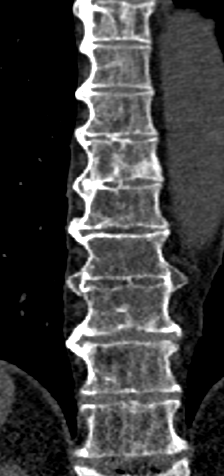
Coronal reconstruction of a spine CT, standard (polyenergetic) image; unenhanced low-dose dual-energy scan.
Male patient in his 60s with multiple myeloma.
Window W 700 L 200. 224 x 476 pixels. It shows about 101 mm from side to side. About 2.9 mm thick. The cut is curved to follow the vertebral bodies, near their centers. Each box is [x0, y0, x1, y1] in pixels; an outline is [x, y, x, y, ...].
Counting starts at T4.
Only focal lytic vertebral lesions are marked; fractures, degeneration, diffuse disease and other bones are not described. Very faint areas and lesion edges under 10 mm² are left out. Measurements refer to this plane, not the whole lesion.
Vertebrae in view: T4 to L1.
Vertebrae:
T4: [80, 0, 154, 43]
T5: [80, 43, 150, 89]
T6: [76, 90, 155, 136]
T7: [76, 137, 162, 184]
T8: [69, 184, 167, 231]
T9: [71, 231, 180, 280]
T10: [69, 276, 185, 340]
T11: [68, 340, 180, 394]
T12: [75, 399, 187, 457]
L1: [75, 460, 189, 475]
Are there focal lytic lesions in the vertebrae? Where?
Osteolytic lesion, 6 x 4 mm, at [93, 12, 102, 24].
Osteolytic lesion, 9 x 4 mm, at [113, 14, 124, 33].
Osteolytic lesion, 12 x 5 mm, at [133, 9, 143, 33].
Osteolytic lesion, 5 x 3 mm, at [101, 70, 109, 77].
Osteolytic lesion, 8 x 2 mm, at [139, 61, 143, 77].
Osteolytic lesion, 7 x 5 mm, seen as 2 separate areas, of which the first was measured, [110, 119, 120, 131] and [95, 117, 104, 132].
Osteolytic lesion, 13 x 5 mm, at [101, 145, 111, 172].
Osteolytic lesion, 14 x 11 mm, seen as 3 separate areas, of which the first was measured, [91, 192, 119, 216], [118, 191, 137, 204] and [90, 216, 100, 224].
Osteolytic lesion, 32 x 17 mm, outline [95, 238, 104, 241, 110, 239, 112, 243, 123, 239, 130, 241, 134, 239, 141, 242, 143, 248, 146, 240, 152, 246, 154, 267, 151, 271, 143, 269, 141, 273, 139, 270, 136, 273, 134, 269, 128, 274, 123, 262, 122, 274, 115, 275, 114, 269, 121, 259, 118, 252, 115, 251, 112, 254, 110, 251, 106, 251, 102, 257, 97, 256, 92, 251, 89, 242, 94, 241].
Osteolytic lesion, 17 x 13 mm, at [110, 287, 143, 319].
Osteolytic lesion, 9 x 6 mm, at [95, 347, 111, 363].